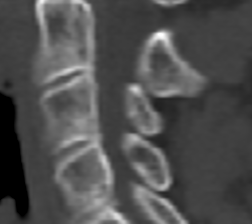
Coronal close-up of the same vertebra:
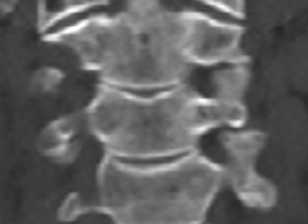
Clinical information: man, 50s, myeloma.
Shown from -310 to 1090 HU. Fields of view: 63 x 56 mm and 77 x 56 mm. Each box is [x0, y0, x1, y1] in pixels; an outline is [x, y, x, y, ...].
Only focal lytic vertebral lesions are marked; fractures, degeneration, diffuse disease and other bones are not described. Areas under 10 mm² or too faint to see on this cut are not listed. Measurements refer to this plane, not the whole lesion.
Spine CT, one level in sagittal and coronal reformats, standard (polyenergetic) image; non-contrast, dual-layer spectral CT.
The pictures show the cervical spine.
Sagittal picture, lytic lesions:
- Lytic lesion, 6 mm, at [48, 11, 62, 35].
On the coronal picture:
No lytic lesion is recorded on this cut.